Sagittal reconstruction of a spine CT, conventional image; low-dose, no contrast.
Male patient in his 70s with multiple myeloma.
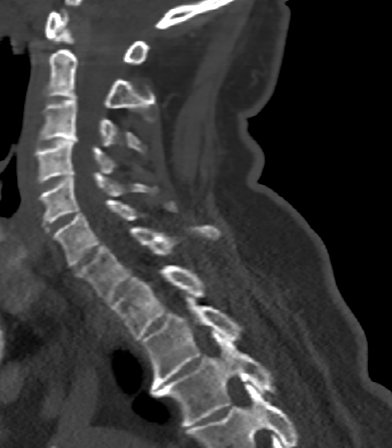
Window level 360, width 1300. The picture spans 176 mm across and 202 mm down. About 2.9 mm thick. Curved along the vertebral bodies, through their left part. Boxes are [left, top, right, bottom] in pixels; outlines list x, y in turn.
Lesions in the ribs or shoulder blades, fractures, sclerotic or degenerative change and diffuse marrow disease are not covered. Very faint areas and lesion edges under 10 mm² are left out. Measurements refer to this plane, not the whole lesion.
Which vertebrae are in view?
The image shows C1 to T4.
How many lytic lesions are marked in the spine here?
One lytic lesion.
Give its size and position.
- Lytic lesion, 0.6 x 0.5 cm, at [121, 302, 131, 312].